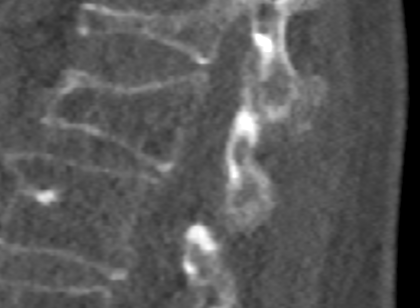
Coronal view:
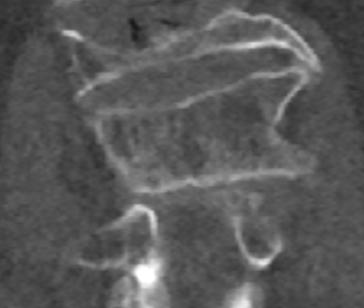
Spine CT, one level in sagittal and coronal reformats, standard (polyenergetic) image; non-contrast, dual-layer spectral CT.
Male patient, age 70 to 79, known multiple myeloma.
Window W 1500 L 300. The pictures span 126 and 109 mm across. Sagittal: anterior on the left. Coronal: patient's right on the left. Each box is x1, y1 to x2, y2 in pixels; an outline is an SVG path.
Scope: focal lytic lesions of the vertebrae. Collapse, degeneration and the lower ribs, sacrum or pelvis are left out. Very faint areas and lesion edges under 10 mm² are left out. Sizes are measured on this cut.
Lumbar spine.
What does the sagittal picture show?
[{"label": "osteolytic lesion", "size": "6 by 4 mm", "location": "x1=87 y1=14 x2=104 y2=31"},
{"label": "osteolytic lesion", "size": "5 by 3 mm", "location": "x1=179 y1=28 x2=195 y2=39"},
{"label": "osteolytic lesion", "size": "12 by 8 mm", "location": "outline M84 88H90L95 94V99L79 119L72 121L61 115L59 108L63 99L68 94Z", "density": "mean about -20 HU"},
{"label": "osteolytic lesion", "size": "10 by 7 mm", "location": "outline M161 128L171 129L173 139L166 152L157 156L145 150V143Z", "density": "mean about -30 HU"},
{"label": "osteolytic lesion", "size": "22 by 6 mm", "location": "seen as 2 separate areas, of which the first was measured, outline M46 228H84L88 232H95L93 237L84 242L94 244L97 248L62 249L23 245L26 234L42 232Z and outline M93 182H113L114 185L101 190L99 206L83 211L70 210L68 207L80 201L83 194L72 184Z", "density": "mean about 0 HU"}]
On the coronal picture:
[{"label": "osteolytic lesion", "size": "10 by 5 mm", "location": "outline M79 42L91 53L100 67L99 70L90 73L83 69L76 54V44Z"},
{"label": "osteolytic lesion", "size": "11 by 4 mm", "location": "outline M116 124L120 127L121 139L127 146L129 157L120 154L112 142Z"},
{"label": "osteolytic lesion", "size": "10 by 6 mm", "location": "outline M184 139L196 143L205 154L201 167L195 170L183 157Z", "density": "mean about -10 HU"},
{"label": "osteolytic lesion", "size": "20 by 13 mm", "location": "seen as 2 separate areas, of which the first was measured, outline M249 87L257 99L263 119L251 125L250 133L238 135V149L233 151L229 148L219 125V114L226 97L240 96L243 90Z and x1=248 y1=139 x2=257 y2=153", "density": "mean about -20 HU"}]
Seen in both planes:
Sagittal x1=145 y1=128 x2=173 y2=156 matches coronal x1=183 y1=139 x2=205 y2=170; AP 8 mm, transverse 7 mm, craniocaudal 9 mm.